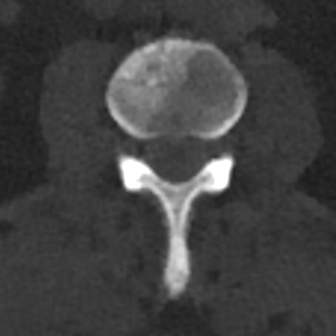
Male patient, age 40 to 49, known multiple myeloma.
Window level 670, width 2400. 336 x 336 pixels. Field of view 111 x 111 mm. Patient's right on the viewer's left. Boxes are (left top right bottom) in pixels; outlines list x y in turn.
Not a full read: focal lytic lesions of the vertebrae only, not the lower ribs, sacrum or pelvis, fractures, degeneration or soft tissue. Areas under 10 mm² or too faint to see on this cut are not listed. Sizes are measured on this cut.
Transverse CT image centered on the spine, monoenergetic 40 keV image; unenhanced low-dose dual-energy scan.
Region: lumbar spine.
This is L3.
Findings:
No lytic lesion was outlined on this cut.